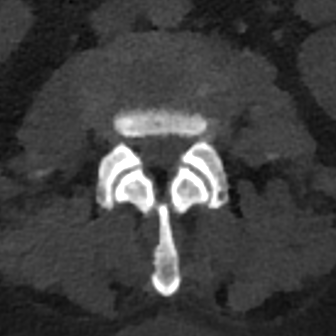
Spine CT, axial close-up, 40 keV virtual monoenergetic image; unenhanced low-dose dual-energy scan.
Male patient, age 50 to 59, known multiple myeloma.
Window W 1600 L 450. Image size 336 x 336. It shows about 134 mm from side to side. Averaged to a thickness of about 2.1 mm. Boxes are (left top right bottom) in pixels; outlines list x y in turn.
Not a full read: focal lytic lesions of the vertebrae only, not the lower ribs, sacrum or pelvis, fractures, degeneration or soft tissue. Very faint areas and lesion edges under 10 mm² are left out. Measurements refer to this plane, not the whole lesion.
Region: lumbar spine.
Findings:
No lytic lesion was outlined on this cut.